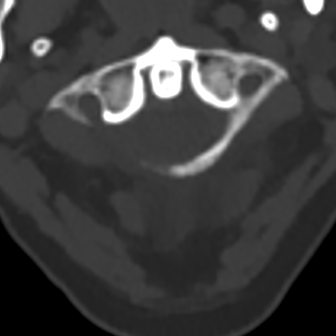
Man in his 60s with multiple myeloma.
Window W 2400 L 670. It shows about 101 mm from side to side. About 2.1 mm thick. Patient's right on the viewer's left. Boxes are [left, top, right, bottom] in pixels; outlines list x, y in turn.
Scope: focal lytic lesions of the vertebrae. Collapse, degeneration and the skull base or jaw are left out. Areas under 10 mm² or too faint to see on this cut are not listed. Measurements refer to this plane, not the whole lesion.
Transverse CT image centered on the spine, 40 keV virtual monoenergetic image; unenhanced low-dose dual-energy scan.
The slice cuts parts of C1 and C2.
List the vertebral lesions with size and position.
No lytic lesion is recorded on this cut.